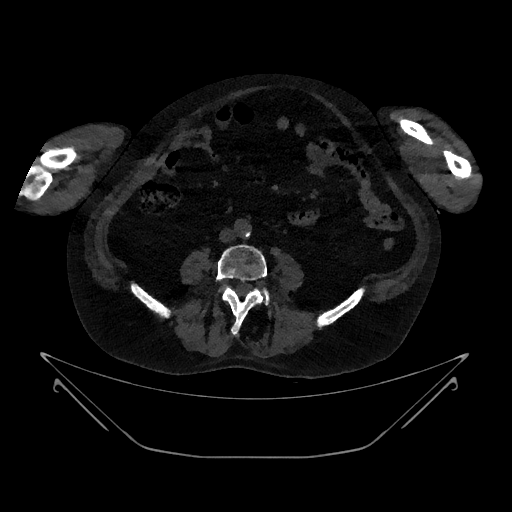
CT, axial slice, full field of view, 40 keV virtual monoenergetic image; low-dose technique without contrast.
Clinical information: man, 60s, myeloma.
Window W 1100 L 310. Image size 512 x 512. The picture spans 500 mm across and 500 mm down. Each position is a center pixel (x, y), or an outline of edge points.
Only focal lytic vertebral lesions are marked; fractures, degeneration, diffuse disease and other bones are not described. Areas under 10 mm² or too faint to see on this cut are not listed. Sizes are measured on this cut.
The slice lies in the lumbar spine.
Spine lesions on this image:
No lytic lesion is recorded on this cut.